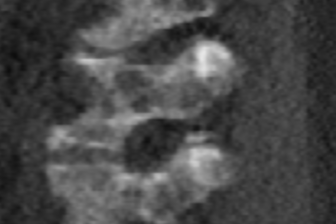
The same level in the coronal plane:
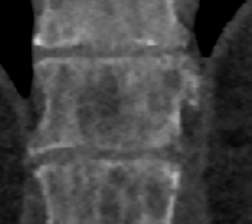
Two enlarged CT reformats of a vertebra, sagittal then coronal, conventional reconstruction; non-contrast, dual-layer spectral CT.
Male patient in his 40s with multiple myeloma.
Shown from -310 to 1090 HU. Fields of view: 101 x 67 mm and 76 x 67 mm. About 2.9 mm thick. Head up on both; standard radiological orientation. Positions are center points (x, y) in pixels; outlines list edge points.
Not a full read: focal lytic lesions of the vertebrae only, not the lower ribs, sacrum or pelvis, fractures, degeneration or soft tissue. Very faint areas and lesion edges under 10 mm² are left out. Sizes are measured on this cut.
Region: thoracic and lumbar spine.
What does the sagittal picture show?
Lytic lesion, partly visible, at center (193, 5). Lytic lesion, 7 x 3 mm, at center (73, 69). 9 x 6 mm lytic lesion, at center (129, 80). Lytic lesion, 5 x 4 mm, at center (139, 102).
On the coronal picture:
6 x 5 mm lytic lesion, at center (171, 79).
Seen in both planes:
The lesion at center (129, 80) (sagittal) is the one at center (171, 79) (coronal): 8 mm front to back, 5 mm side to side, 7 mm tall.